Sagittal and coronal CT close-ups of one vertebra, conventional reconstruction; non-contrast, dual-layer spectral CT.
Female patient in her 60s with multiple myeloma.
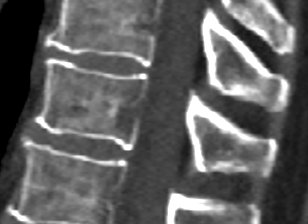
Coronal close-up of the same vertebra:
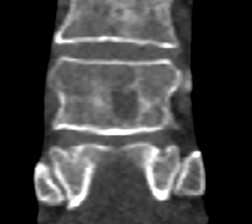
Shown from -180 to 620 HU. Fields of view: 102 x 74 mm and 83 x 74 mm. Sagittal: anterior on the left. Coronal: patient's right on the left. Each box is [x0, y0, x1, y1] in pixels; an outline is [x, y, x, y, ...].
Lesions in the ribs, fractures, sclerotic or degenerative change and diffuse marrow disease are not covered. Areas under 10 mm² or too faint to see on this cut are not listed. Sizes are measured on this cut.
Region: thoracic spine.
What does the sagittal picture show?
Partly shown focal lytic lesion, at [145, 0, 156, 16].
7 by 4 mm focal lytic lesion, at [47, 105, 58, 125].
11 by 7 mm focal lytic lesion, at [115, 105, 138, 134].
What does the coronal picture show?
11 by 8 mm focal lytic lesion, at [112, 89, 137, 119].
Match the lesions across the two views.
The lesion at [115, 105, 138, 134] (sagittal) is the one at [112, 89, 137, 119] (coronal): 8 mm front to back, 8 mm side to side, 10 mm tall.